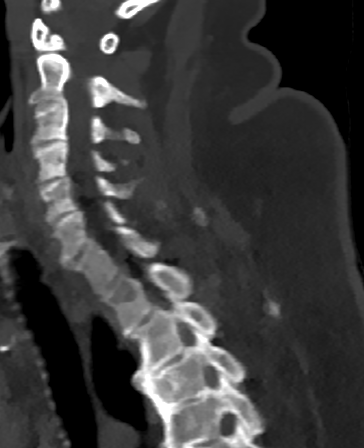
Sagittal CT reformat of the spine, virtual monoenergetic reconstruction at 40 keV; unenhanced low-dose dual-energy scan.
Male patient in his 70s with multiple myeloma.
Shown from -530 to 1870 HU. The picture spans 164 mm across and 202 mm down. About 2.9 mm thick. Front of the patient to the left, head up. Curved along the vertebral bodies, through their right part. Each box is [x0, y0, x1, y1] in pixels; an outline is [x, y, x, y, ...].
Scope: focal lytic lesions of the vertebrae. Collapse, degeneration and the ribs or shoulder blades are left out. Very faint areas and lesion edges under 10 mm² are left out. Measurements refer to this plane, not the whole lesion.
Levels shown: C1 to T5.
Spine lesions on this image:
No lytic lesion is recorded on this cut.